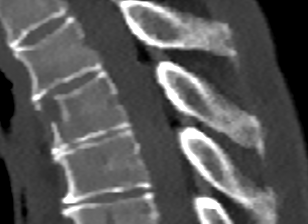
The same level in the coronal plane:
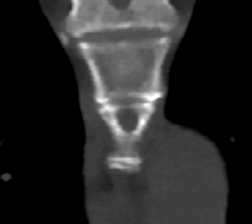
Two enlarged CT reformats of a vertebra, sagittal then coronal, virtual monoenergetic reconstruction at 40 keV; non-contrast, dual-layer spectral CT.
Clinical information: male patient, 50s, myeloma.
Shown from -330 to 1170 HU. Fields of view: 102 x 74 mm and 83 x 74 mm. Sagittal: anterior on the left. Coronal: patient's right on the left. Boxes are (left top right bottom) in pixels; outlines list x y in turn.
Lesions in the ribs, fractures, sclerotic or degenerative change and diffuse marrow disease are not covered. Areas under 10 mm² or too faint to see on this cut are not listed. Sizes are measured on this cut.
Region: thoracic spine.
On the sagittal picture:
Focal osteolytic lesion, 10 mm, at (41 94 61 122).
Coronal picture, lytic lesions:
Focal osteolytic lesion, 9 mm, at (118 103 135 129).
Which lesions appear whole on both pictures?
Sagittal (41 94 61 122) matches coronal (118 103 135 129); AP 7 mm, transverse 6 mm, craniocaudal 9 mm.